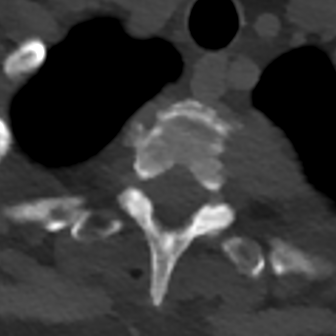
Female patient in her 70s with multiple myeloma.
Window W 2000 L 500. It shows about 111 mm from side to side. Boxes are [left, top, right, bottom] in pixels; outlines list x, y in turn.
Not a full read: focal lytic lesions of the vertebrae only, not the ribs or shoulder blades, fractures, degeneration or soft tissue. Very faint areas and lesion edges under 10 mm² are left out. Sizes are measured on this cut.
Transverse CT image centered on the spine, virtual monoenergetic reconstruction at 40 keV; non-contrast, dual-layer spectral CT.
Region: thoracic spine.
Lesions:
No lytic lesion is recorded on this cut.